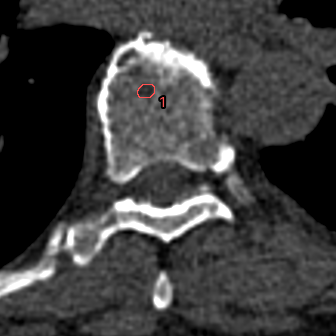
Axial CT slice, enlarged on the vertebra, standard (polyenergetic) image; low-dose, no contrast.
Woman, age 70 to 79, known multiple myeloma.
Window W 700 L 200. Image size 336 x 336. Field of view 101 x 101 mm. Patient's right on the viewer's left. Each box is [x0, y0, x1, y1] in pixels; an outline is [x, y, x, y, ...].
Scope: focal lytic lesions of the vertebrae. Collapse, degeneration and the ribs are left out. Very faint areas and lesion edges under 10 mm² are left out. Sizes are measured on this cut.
Region: thoracic spine.
Levels in the slice: T7 and T8.
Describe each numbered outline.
1. 5 by 3 mm osteolytic lesion, at [138, 85, 153, 96].